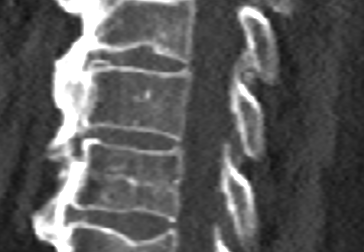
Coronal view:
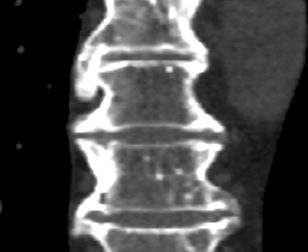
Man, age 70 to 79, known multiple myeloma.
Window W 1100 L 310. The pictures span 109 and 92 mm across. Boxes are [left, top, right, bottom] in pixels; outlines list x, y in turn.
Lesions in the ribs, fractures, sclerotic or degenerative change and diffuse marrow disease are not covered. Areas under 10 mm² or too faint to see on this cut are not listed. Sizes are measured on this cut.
Spine CT, one level in sagittal and coronal reformats, standard (polyenergetic) image; unenhanced low-dose dual-energy scan.
The pictures show the thoracic spine.
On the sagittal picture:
- 0.8 x 0.5 cm lytic lesion, outline [89, 180, 97, 181, 100, 189, 92, 203, 83, 203, 81, 194].
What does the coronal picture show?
- 0.7 x 0.5 cm lytic lesion, at [148, 19, 168, 35].
- 1.6 x 0.7 cm lytic lesion, outline [153, 67, 167, 73, 170, 78, 178, 78, 181, 88, 134, 89, 130, 84, 130, 70, 148, 70].
- 0.9 x 0.7 cm lytic lesion, in 2 parts (size of the first), outline [176, 147, 187, 151, 188, 164, 186, 167, 174, 165, 170, 167, 170, 171, 164, 171, 164, 160, 168, 160, 170, 164, 178, 161, 170, 151] and [130, 151, 144, 165].
- 0.5 x 0.4 cm lytic lesion, at [192, 231, 207, 247].